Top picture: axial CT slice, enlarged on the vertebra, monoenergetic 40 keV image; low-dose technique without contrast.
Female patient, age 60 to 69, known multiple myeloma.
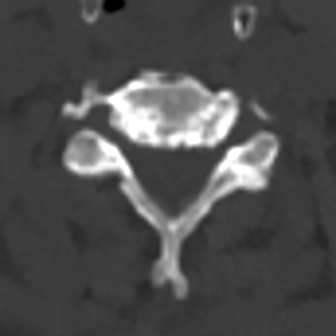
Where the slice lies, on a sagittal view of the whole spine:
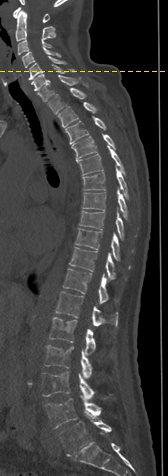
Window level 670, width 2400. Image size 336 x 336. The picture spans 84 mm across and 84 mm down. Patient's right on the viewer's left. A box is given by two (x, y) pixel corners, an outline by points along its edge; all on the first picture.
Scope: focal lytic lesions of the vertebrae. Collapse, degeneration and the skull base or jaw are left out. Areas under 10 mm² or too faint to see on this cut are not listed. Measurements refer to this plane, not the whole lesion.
The slice cuts parts of C5 and C6.
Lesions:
No lytic lesion was outlined on this cut.